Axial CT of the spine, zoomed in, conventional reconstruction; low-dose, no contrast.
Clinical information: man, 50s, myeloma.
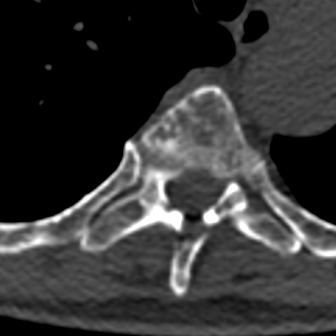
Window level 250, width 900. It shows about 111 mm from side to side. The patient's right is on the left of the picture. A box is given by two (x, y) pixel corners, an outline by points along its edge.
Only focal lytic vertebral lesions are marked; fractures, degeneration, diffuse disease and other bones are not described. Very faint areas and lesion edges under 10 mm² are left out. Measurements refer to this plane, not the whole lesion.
Region: thoracic spine.
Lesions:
[{"label": "osteolytic lesion", "size": "18 mm", "location": "seen as 2 separate areas, of which the first was measured, (187, 94)-(222, 146) and outline (176, 111) (186, 115) (189, 127) (185, 129) (177, 126) (168, 137) (157, 137) (156, 131) (159, 128) (163, 128) (165, 132) (170, 128) (170, 121) (176, 118)", "density": "about 70 HU inside"}]